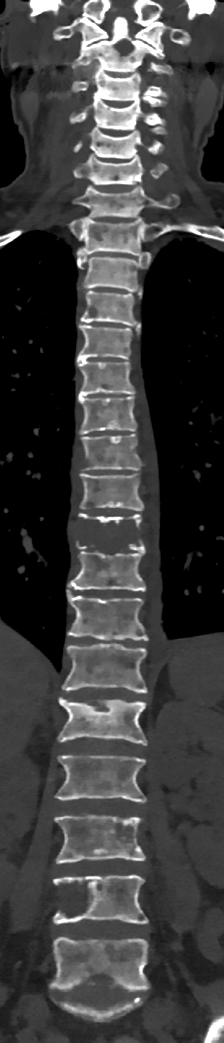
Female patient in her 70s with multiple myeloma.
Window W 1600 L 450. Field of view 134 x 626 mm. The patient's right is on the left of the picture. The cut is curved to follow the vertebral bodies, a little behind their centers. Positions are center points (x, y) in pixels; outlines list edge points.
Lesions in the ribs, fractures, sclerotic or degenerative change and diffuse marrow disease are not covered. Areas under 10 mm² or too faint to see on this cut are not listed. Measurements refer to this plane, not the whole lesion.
Coronal reconstruction of a spine CT, virtual monoenergetic reconstruction at 40 keV; unenhanced low-dose dual-energy scan.
The image shows C1 to L5.
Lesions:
[{"label": "lytic lesion", "size": "12 by 9 mm", "location": "center (123, 47)"},
{"label": "lytic lesion", "size": "11 by 9 mm", "location": "center (98, 233)"},
{"label": "lytic lesion", "size": "7 by 5 mm", "location": "center (93, 310)"},
{"label": "lytic lesion", "size": "5 by 3 mm", "location": "center (92, 346)"},
{"label": "lytic lesion", "size": "4 by 3 mm", "location": "center (86, 463)"},
{"label": "lytic lesion", "size": "5 by 4 mm", "location": "center (90, 505)"},
{"label": "lytic lesion", "size": "8 by 4 mm", "location": "center (95, 487)"},
{"label": "lytic lesion", "size": "36 by 17 mm", "location": "outline (86, 519) (98, 520) (104, 526) (110, 521) (117, 524) (123, 520) (131, 519) (135, 522) (137, 529) (138, 544) (130, 543) (125, 547) (111, 543) (80, 545) (79, 541) (84, 537) (82, 530)"},
{"label": "lytic lesion", "size": "10 by 5 mm", "location": "center (97, 562)"},
{"label": "lytic lesion", "size": "6 by 4 mm", "location": "center (110, 581)"},
{"label": "lytic lesion", "size": "7 by 3 mm", "location": "center (128, 616)"},
{"label": "lytic lesion", "size": "4 by 4 mm", "location": "center (139, 632)"},
{"label": "lytic lesion", "size": "11 by 6 mm", "location": "center (126, 663)"},
{"label": "lytic lesion", "size": "8 by 5 mm", "location": "center (127, 720)"},
{"label": "lytic lesion", "size": "11 by 8 mm", "location": "center (124, 830)"},
{"label": "lytic lesion", "size": "25 by 16 mm", "location": "outline (74, 881) (80, 884) (87, 881) (86, 887) (89, 890) (88, 894) (91, 896) (87, 900) (89, 903) (88, 907) (83, 913) (75, 916) (67, 916) (62, 912) (62, 910) (66, 907) (69, 898) (69, 888) (66, 884)"},
{"label": "lytic lesion", "size": "16 by 5 mm", "location": "center (76, 956)"},
{"label": "lytic lesion", "size": "18 by 6 mm", "location": "center (98, 978)"},
{"label": "lytic lesion", "size": "21 by 6 mm", "location": "center (124, 956)"}]